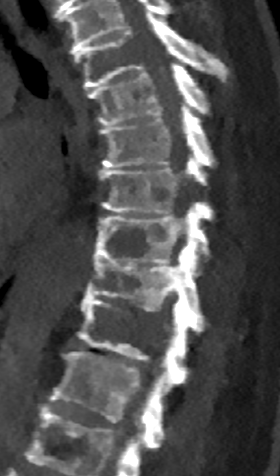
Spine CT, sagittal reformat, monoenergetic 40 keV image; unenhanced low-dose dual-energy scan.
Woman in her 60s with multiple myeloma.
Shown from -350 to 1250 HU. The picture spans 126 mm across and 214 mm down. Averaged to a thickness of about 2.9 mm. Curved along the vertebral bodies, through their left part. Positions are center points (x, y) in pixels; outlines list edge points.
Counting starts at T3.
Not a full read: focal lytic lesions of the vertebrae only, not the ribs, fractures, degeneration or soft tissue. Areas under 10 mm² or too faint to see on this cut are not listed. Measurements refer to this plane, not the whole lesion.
The image shows T3 to L1.
Findings:
[{"label": "focal lytic lesion", "size": "15 by 7 mm", "location": "outline (88, 6) (104, 21) (103, 24) (92, 24) (84, 17) (75, 17) (73, 15) (77, 13) (77, 10)"},
{"label": "focal lytic lesion", "size": "27 by 12 mm", "location": "outline (129, 39) (136, 40) (136, 49) (140, 61) (138, 63) (115, 66) (93, 80) (90, 77) (92, 55) (97, 51) (119, 49)"},
{"label": "focal lytic lesion", "size": "10 by 4 mm", "location": "center (109, 101)"},
{"label": "focal lytic lesion", "size": "4 by 3 mm", "location": "center (136, 94)"},
{"label": "focal lytic lesion", "size": "10 by 7 mm", "location": "center (159, 193)"},
{"label": "focal lytic lesion", "size": "19 by 13 mm", "location": "center (128, 242)"},
{"label": "focal lytic lesion", "size": "11 by 9 mm", "location": "in 2 parts (size of the first), center (106, 280) and center (131, 283)"},
{"label": "focal lytic lesion", "size": "27 by 16 mm", "location": "outline (97, 308) (137, 316) (141, 321) (141, 347) (138, 348) (125, 342) (114, 344) (108, 340) (93, 339) (90, 332) (94, 328) (94, 311)"},
{"label": "focal lytic lesion", "size": "partly shown", "location": "outline (51, 425) (61, 428) (69, 440) (81, 436) (86, 437) (89, 446) (87, 453) (99, 455) (95, 472) (77, 475) (75, 471) (83, 464) (81, 457) (62, 460) (44, 453) (46, 430)"}]